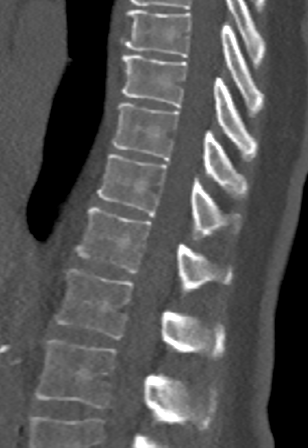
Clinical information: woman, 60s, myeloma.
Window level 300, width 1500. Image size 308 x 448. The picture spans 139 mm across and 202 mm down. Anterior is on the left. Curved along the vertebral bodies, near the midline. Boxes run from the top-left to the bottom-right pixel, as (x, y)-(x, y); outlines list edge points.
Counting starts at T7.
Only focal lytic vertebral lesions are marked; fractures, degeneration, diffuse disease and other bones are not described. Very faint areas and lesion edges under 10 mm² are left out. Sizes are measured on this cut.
Sagittal CT reformat of the spine, conventional reconstruction; low-dose technique without contrast.
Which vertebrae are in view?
Vertebrae in view: T7 to L3.
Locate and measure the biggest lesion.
No focal lytic lesion is marked on this image.